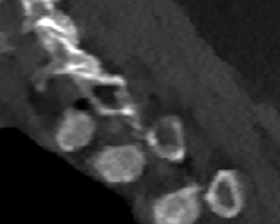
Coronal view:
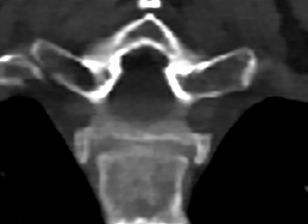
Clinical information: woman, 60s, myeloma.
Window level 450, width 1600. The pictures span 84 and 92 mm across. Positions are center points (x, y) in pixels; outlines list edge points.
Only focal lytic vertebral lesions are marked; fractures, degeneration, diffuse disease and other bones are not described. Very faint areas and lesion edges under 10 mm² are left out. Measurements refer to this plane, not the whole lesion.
Sagittal and coronal CT close-ups of one vertebra, virtual monoenergetic reconstruction at 40 keV; non-contrast, dual-layer spectral CT.
The pictures show the cervical and thoracic spine.
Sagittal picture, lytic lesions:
- 5 x 4 mm osteolytic lesion, at center (105, 94).
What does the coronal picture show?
- 6 x 4 mm osteolytic lesion, at center (145, 206).